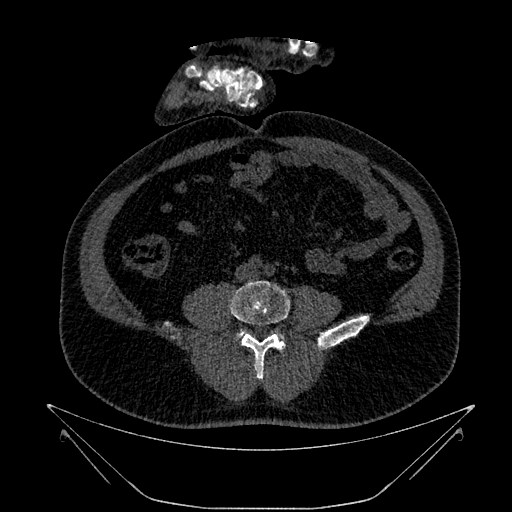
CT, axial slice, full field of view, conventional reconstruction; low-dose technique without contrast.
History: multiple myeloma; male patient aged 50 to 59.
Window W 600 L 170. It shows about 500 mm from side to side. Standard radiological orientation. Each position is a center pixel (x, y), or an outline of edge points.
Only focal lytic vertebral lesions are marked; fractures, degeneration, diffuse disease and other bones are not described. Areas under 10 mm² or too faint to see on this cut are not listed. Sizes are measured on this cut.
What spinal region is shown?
The slice lies in the lumbar spine.
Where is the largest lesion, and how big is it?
No focal lytic lesion is marked on this image.